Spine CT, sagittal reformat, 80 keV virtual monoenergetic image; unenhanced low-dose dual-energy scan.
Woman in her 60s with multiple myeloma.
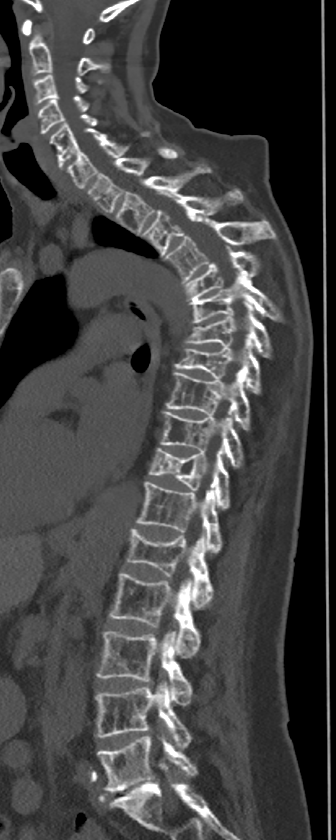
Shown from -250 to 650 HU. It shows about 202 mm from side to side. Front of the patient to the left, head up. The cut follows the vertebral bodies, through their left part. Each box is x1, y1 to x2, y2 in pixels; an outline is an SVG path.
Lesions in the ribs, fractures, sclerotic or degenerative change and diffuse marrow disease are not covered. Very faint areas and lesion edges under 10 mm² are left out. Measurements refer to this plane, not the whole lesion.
Levels shown: C1 to L5.
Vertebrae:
C1: x1=22 y1=19 x2=94 y2=43
C2: x1=28 y1=37 x2=109 y2=75
C3: x1=33 y1=74 x2=86 y2=102
C4: x1=38 y1=96 x2=87 y2=133
C5: x1=50 y1=114 x2=96 y2=152
C6: x1=58 y1=129 x2=105 y2=165
C7: x1=67 y1=138 x2=126 y2=188
T1: x1=88 y1=149 x2=175 y2=211
T2: x1=116 y1=165 x2=204 y2=233
T3: x1=144 y1=190 x2=240 y2=255
T4: x1=167 y1=216 x2=275 y2=281
T5: x1=185 y1=251 x2=258 y2=299
T6: x1=191 y1=275 x2=280 y2=322
T7: x1=187 y1=303 x2=271 y2=358
T8: x1=176 y1=338 x2=260 y2=393
T9: x1=167 y1=371 x2=250 y2=430
T10: x1=161 y1=412 x2=244 y2=467
T11: x1=149 y1=449 x2=229 y2=509
T12: x1=136 y1=481 x2=221 y2=552
L1: x1=128 y1=530 x2=212 y2=607
L2: x1=110 y1=574 x2=200 y2=657
L3: x1=97 y1=632 x2=192 y2=704
L4: x1=95 y1=685 x2=190 y2=747
L5: x1=97 y1=737 x2=196 y2=790
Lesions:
| Label | Size on this cut | Position |
|---|---|---|
| focal lytic lesion | 6 mm | x1=50 y1=106 x2=58 y2=113 |
| focal lytic lesion | 8 mm | x1=56 y1=135 x2=67 y2=147 |
| focal lytic lesion | 6 mm | x1=74 y1=166 x2=78 y2=175 |
| focal lytic lesion | 9 mm | x1=99 y1=194 x2=110 y2=207 |
| focal lytic lesion | 12 mm | x1=122 y1=210 x2=136 y2=228 |
| focal lytic lesion | 7 mm | seen as 2 separate areas, of which the first was measured, x1=162 y1=221 x2=169 y2=231 and x1=160 y1=236 x2=166 y2=245 |
| focal lytic lesion | 9 mm | x1=178 y1=256 x2=188 y2=267 |
| focal lytic lesion | 7 mm | x1=204 y1=278 x2=213 y2=287 |
| focal lytic lesion | 17 mm | x1=198 y1=302 x2=225 y2=309 |
| focal lytic lesion | 7 mm | seen as 2 separate areas, of which the first was measured, x1=219 y1=334 x2=229 y2=341 and x1=204 y1=331 x2=213 y2=338 |
| focal lytic lesion | 9 mm | x1=194 y1=355 x2=207 y2=364 |
| focal lytic lesion | 19 mm | seen as 3 separate areas, of which the first was measured, outline M183 379H188L196 383H203L205 385L203 397L200 399L199 405L194 404V392L191 391L190 393H187L185 390L186 389L181 386L184 381Z, x1=175 y1=391 x2=181 y2=404 and x1=183 y1=397 x2=190 y2=403 |
| focal lytic lesion | 16 mm | seen as 2 separate areas, of which the first was measured, x1=168 y1=418 x2=185 y2=441 and x1=194 y1=435 x2=198 y2=441 |
| focal lytic lesion | 10 mm | x1=181 y1=460 x2=192 y2=473 |
| focal lytic lesion | 14 mm | seen as 4 separate areas, of which the first was measured, x1=146 y1=499 x2=158 y2=520, x1=160 y1=508 x2=166 y2=522, x1=160 y1=492 x2=166 y2=502 and x1=170 y1=512 x2=175 y2=520 |
| focal lytic lesion | 9 mm | seen as 2 separate areas, of which the first was measured, x1=144 y1=547 x2=154 y2=558 and x1=137 y1=543 x2=142 y2=555 |
| focal lytic lesion | 23 mm | outline M124 579L130 580L136 585L145 587L147 592L152 591V605L149 604V600L147 598L141 602L142 606L134 614H122L121 604L124 594Z |
| focal lytic lesion | 20 mm | seen as 2 separate areas, of which the first was measured, x1=119 y1=641 x2=146 y2=672 and x1=111 y1=661 x2=123 y2=673 |
| focal lytic lesion | 24 mm | outline M104 697H116L126 700L127 707L131 708L130 715L128 717L130 726L125 725L122 728L113 726L108 732L103 730L101 724L105 718V713L108 710L106 705L109 703L108 700L103 699Z |
| focal lytic lesion | 12 mm | x1=113 y1=754 x2=125 y2=772 |